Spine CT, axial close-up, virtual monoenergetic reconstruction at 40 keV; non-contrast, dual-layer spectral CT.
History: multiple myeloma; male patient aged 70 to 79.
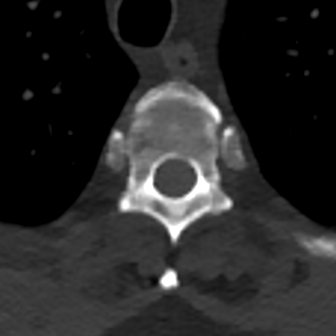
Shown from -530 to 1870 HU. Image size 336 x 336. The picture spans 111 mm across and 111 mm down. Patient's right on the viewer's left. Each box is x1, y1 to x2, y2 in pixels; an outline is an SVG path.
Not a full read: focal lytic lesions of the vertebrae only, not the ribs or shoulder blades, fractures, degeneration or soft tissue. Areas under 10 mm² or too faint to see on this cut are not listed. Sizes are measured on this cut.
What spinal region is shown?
Thoracic spine.
Levels in the slice: T3 and T4.
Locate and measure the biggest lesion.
- 6 x 4 mm osteolytic lesion, at x1=135 y1=134 x2=149 y2=152.